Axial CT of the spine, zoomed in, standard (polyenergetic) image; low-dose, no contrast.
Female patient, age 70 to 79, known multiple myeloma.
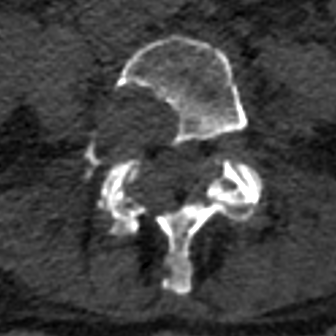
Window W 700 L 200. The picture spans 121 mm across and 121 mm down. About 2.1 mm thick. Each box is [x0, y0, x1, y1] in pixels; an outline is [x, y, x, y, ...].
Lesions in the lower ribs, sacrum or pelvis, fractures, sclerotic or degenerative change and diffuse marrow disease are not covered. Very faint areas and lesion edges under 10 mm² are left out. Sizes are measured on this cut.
Region: lumbar spine.
The slice cuts parts of L4 and L5.
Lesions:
- Lytic lesion, 24 x 11 mm, outline [130, 86, 148, 89, 158, 99, 170, 105, 179, 118, 176, 133, 173, 136, 162, 139, 148, 118, 139, 117, 126, 104, 123, 95].